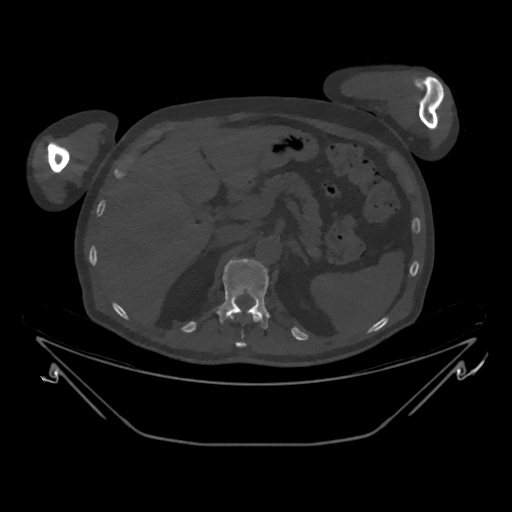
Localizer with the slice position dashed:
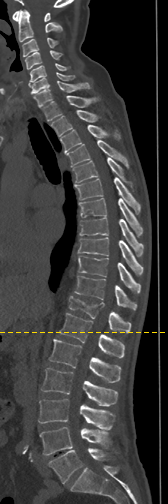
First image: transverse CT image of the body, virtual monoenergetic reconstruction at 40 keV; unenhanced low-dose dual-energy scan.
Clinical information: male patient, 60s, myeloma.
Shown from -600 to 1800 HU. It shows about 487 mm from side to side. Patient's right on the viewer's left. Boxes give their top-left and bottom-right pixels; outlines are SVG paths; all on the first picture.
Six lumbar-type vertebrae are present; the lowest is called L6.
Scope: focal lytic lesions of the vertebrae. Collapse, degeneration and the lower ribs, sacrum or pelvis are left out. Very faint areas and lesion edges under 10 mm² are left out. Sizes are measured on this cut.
The slice cuts parts of T12 and L1.
The vertebra's cross-section is at x1=215 y1=259 x2=269 y2=328.
Lesions:
No focal lytic lesion is marked on this image.